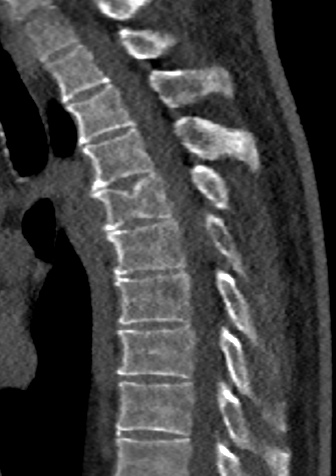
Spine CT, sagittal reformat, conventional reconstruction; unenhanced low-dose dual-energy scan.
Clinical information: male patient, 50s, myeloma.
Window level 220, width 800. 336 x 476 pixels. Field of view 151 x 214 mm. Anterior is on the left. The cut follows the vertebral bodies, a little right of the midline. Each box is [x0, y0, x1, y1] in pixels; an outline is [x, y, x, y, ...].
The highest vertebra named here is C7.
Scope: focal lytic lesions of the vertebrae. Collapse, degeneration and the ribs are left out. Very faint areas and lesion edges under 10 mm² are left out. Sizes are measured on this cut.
Vertebrae in view: C7 to T10.
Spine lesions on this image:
| Finding | Size | Location |
|---|---|---|
| lytic lesion | 9 x 7 mm | [163, 282, 180, 299] |